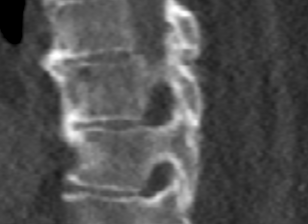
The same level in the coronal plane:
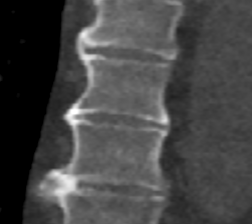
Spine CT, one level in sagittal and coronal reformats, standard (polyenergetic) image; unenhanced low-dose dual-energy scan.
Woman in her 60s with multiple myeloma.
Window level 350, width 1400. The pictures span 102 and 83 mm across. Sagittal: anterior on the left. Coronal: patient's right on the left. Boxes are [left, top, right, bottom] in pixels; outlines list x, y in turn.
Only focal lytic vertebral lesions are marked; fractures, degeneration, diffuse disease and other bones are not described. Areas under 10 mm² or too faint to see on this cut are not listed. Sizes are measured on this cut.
The pictures show the thoracic spine.
Centered on T6. Neighbors in view: T5, T7 and T8.
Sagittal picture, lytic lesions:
Lytic lesion, 12 x 6 mm, at [111, 138, 140, 162]; about 100 HU inside. Partly shown lytic lesion, at [102, 213, 123, 223].
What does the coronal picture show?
Partly shown lytic lesion, at [140, 213, 150, 223].